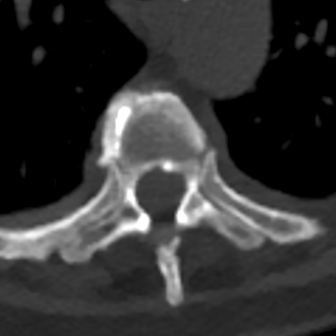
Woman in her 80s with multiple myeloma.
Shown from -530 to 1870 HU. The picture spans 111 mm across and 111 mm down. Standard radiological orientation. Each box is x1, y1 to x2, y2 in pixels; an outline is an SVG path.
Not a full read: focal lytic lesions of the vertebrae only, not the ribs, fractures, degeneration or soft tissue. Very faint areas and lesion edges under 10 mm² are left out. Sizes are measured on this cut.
Axial CT slice, enlarged on the vertebra, 40 keV virtual monoenergetic image; low-dose technique without contrast.
Thoracic spine.
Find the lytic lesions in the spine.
No lytic lesion is recorded on this cut.